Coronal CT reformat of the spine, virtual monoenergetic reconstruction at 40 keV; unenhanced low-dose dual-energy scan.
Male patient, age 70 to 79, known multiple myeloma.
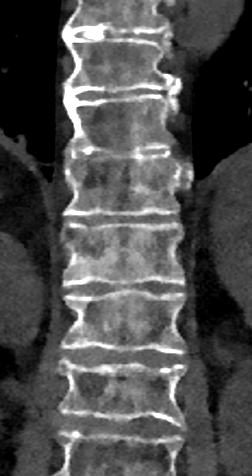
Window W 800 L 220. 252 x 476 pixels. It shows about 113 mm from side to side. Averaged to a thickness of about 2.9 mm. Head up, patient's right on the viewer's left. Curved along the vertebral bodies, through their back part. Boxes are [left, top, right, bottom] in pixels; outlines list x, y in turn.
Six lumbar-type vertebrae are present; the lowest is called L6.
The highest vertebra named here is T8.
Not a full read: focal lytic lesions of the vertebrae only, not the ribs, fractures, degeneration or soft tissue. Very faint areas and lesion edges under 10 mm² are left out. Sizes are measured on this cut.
Levels shown: T8 to L3.
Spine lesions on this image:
[{"label": "focal lytic lesion", "size": "8 x 6 mm", "location": "seen as 2 separate areas, of which the first was measured, [89, 50, 102, 64] and [91, 107, 103, 124]"},
{"label": "focal lytic lesion", "size": "11 x 9 mm", "location": "[83, 167, 107, 187]"},
{"label": "focal lytic lesion", "size": "16 x 7 mm", "location": "[112, 179, 129, 210]"},
{"label": "focal lytic lesion", "size": "6 x 4 mm", "location": "[65, 228, 75, 239]"},
{"label": "focal lytic lesion", "size": "7 x 6 mm", "location": "[86, 301, 99, 313]"},
{"label": "focal lytic lesion", "size": "10 x 5 mm", "location": "[146, 325, 164, 340]"},
{"label": "focal lytic lesion", "size": "13 x 10 mm", "location": "[82, 373, 106, 396]"},
{"label": "focal lytic lesion", "size": "8 x 4 mm", "location": "[150, 379, 168, 387]"},
{"label": "focal lytic lesion", "size": "14 x 11 mm", "location": "outline [158, 445, 164, 445, 167, 450, 164, 457, 169, 462, 169, 468, 165, 472, 163, 472, 161, 465, 154, 460, 141, 460, 143, 454, 149, 453, 155, 455, 158, 450]"}]